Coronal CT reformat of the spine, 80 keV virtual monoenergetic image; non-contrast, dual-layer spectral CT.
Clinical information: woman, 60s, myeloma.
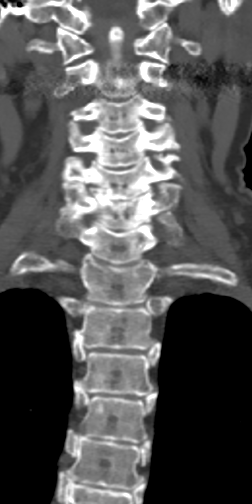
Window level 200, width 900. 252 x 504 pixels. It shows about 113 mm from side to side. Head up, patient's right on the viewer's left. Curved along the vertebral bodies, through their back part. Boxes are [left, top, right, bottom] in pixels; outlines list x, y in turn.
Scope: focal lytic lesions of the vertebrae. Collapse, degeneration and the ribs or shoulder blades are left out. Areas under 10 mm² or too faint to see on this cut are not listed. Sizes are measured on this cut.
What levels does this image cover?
Vertebrae in view: C1 to T6.
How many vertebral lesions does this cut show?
No focal lytic lesion is marked on this image.